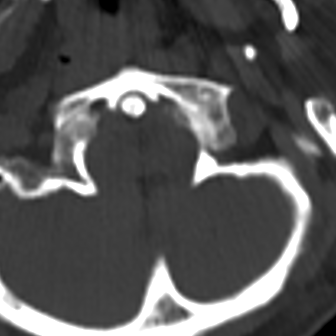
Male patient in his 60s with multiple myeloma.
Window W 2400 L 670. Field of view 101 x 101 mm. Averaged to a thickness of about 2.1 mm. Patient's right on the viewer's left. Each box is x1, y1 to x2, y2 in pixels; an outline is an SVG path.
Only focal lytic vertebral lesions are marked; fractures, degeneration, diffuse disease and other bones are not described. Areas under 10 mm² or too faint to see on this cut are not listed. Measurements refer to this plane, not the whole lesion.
Axial CT of the spine, zoomed in, 40 keV virtual monoenergetic image; low-dose technique without contrast.
Levels in the slice: C1 and C2.
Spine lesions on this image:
No focal lytic lesion is marked on this image.